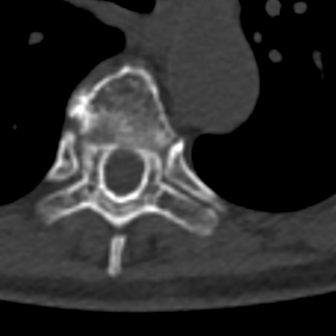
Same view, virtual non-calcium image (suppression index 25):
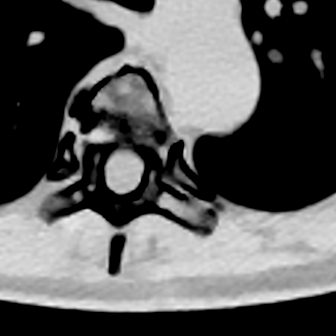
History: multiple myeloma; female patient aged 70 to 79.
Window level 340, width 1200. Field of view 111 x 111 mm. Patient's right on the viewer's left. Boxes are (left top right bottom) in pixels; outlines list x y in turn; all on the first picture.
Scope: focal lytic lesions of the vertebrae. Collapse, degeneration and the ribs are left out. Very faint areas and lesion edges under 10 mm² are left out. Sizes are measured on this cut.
Top picture: transverse CT image centered on the spine, conventional image; unenhanced low-dose dual-energy scan.
Thoracic spine.
The slice cuts parts of T5 and T6.
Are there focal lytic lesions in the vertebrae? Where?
Focal lytic lesion, 5 mm, at (118 79 131 92).